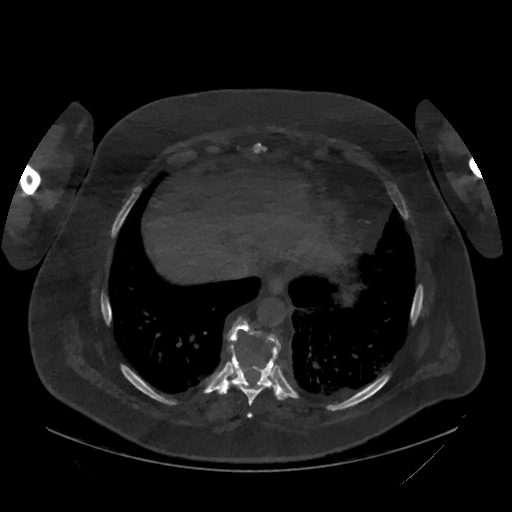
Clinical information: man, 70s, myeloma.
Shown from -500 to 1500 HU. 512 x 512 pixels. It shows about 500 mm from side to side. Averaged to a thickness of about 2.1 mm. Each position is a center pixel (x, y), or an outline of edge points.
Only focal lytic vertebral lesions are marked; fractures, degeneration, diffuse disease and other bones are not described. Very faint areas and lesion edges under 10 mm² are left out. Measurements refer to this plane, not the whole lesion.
CT, axial slice, full field of view, 40 keV virtual monoenergetic image; unenhanced low-dose dual-energy scan.
Region: thoracic spine.
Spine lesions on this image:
45 mm lytic lesion, in 2 parts (size of the first), outline (239, 330) (243, 330) (247, 335) (262, 339) (265, 338) (265, 343) (269, 342) (273, 344) (270, 349) (271, 357) (263, 368) (255, 365) (246, 366) (245, 364) (244, 367) (241, 364) (239, 365) (240, 362) (236, 358) (233, 344) (238, 340) (237, 334) and center (263, 330).
Total: one lytic lesion.